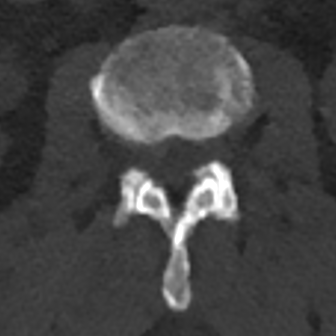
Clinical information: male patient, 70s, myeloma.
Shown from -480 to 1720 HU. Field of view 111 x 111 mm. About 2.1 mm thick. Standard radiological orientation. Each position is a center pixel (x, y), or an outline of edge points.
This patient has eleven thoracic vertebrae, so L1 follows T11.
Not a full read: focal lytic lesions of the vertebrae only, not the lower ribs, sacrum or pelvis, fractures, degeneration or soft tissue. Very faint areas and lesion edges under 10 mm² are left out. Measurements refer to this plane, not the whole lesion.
Axial CT of the spine, zoomed in, 40 keV virtual monoenergetic image; low-dose technique without contrast.
Lumbar spine.
The slice cuts parts of L2 and L3.
Findings:
No lytic lesion was outlined on this cut.